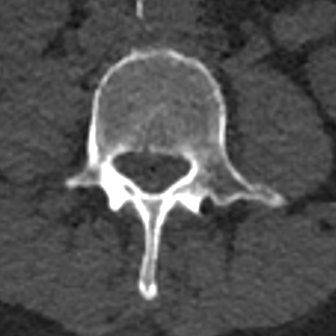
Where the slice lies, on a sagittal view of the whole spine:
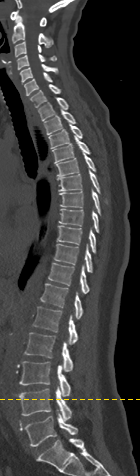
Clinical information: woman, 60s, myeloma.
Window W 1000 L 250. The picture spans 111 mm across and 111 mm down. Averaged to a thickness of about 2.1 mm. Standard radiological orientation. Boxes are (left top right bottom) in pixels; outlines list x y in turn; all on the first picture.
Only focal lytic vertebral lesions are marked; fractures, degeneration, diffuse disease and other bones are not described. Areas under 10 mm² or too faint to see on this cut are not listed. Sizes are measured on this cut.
Top picture: spine CT, axial close-up, conventional image; low-dose technique without contrast.
Level: L4.
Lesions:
No lytic lesion was outlined on this cut.